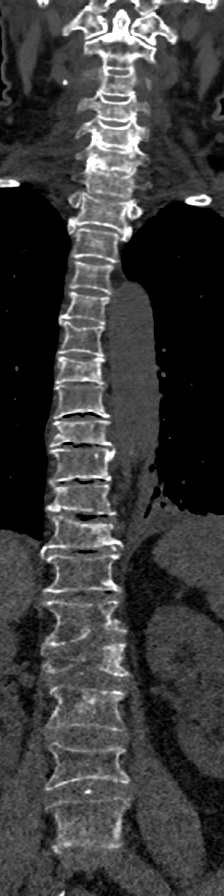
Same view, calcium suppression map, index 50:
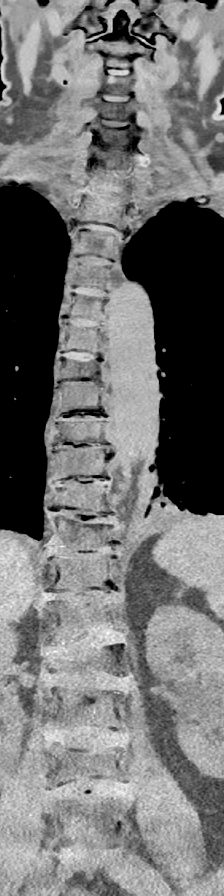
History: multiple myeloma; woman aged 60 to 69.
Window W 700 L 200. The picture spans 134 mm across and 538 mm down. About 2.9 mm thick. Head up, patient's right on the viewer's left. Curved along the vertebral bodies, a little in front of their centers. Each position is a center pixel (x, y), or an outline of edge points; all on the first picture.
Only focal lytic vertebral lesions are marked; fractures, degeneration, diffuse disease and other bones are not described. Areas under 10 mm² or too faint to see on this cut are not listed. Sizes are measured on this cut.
Top picture: spine CT, coronal reformat, conventional image; unenhanced low-dose dual-energy scan.
Levels shown: C1 to L5.
Lesions:
- 18 x 7 mm lytic lesion, at center (116, 47); mean about 60 HU.
- 4 x 3 mm lytic lesion, at center (113, 62).
- 7 x 4 mm lytic lesion, at center (110, 81).
- 11 x 7 mm lytic lesion, in 2 parts (size of the first), center (81, 244) and center (108, 246); mean about 80 HU.
- 11 x 6 mm lytic lesion, at center (100, 278); mean about 80 HU.
- 10 x 8 mm lytic lesion, in 2 parts (size of the first), center (95, 309) and center (77, 307); mean about 80 HU.
- 7 x 5 mm lytic lesion, at center (92, 336).
- 6 x 5 mm lytic lesion, at center (69, 371).
- 6 x 3 mm lytic lesion, at center (96, 426).
- 14 x 10 mm lytic lesion, at center (96, 462); mean about 80 HU.
- 14 x 9 mm lytic lesion, at center (69, 632); mean about 20 HU.
- 14 x 11 mm lytic lesion, at center (69, 698); mean about 20 HU.